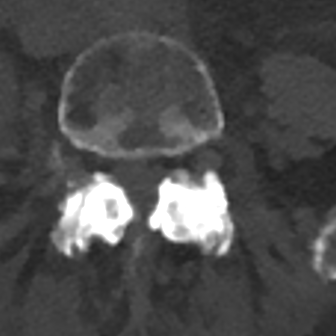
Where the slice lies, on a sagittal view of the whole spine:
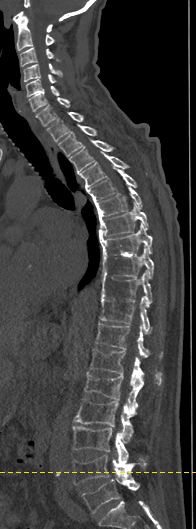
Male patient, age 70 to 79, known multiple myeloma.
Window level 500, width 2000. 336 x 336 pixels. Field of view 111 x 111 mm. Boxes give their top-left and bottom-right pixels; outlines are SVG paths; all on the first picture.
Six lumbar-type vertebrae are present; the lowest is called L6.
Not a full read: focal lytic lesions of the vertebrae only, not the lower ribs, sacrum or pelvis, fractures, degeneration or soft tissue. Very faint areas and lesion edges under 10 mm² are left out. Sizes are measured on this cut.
Top picture: axial CT of the spine, zoomed in, monoenergetic 40 keV image; unenhanced low-dose dual-energy scan.
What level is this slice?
Levels in the slice: L5 and L6.
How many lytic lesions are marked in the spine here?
Two focal osteolytic lesions.
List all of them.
- Focal osteolytic lesion, 30 x 14 mm, outline M116 45L122 48L127 65L120 70L118 82L111 81L114 73L109 72L107 68L100 71L99 78L87 97L92 102L90 111L96 122L91 127H84L67 116L73 108L67 98L79 90L76 83L79 78V67L89 65V58L98 56L104 48Z.
- Focal osteolytic lesion, 20 x 9 mm, at x1=118 y1=119 x2=179 y2=147.